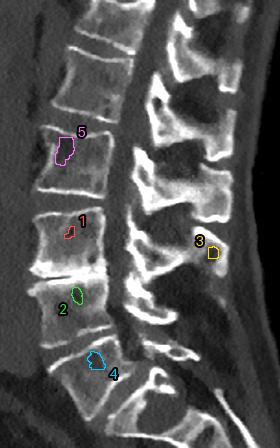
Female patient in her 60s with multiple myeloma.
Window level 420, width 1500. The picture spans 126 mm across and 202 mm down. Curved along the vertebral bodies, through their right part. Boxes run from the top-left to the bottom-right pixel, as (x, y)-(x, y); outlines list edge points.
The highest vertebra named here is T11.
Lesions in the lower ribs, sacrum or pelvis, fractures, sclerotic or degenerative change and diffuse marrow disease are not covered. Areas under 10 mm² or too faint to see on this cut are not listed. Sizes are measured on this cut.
Sagittal reconstruction of a spine CT, monoenergetic 40 keV image; low-dose, no contrast.
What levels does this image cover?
Levels shown: T11 to L5.
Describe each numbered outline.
1. Focal osteolytic lesion, 6 x 3 mm, at (65, 227)-(73, 237).
2. Focal osteolytic lesion, 8 x 4 mm, at (72, 288)-(81, 303).
3. Focal osteolytic lesion, 5 x 4 mm, at (209, 247)-(217, 257).
4. Focal osteolytic lesion, 9 x 6 mm, at (88, 352)-(104, 368).
5. Focal osteolytic lesion, 13 x 7 mm, outline (60, 138) (71, 138) (73, 148) (68, 157) (64, 159) (63, 164) (56, 162).